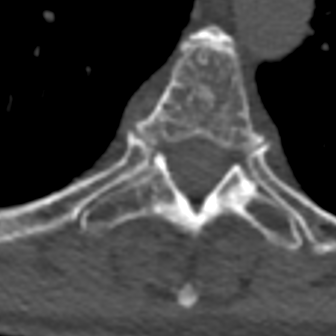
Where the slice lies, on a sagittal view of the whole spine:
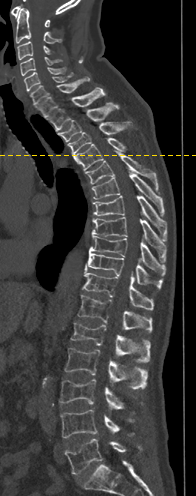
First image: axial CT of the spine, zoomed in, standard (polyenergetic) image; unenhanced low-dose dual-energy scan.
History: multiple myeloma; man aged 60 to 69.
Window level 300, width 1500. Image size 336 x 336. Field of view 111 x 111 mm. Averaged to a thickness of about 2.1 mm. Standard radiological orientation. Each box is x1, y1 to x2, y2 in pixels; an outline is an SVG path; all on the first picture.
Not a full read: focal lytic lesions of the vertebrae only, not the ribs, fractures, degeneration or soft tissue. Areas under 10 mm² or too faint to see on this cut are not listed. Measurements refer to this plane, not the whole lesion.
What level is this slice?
Levels in the slice: T3, T4 and T5.
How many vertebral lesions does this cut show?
Three osteolytic lesions.
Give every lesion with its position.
10 x 5 mm osteolytic lesion, at x1=166 y1=89 x2=189 y2=108.
4 x 4 mm osteolytic lesion, at x1=166 y1=121 x2=177 y2=132.
20 x 9 mm osteolytic lesion, outline M211 54L217 56V78L219 80L230 78V83L239 96L238 108H235L229 100L219 107L214 105L216 95L213 89L202 81L204 72L199 69V66L207 63Z; about 50 HU inside.